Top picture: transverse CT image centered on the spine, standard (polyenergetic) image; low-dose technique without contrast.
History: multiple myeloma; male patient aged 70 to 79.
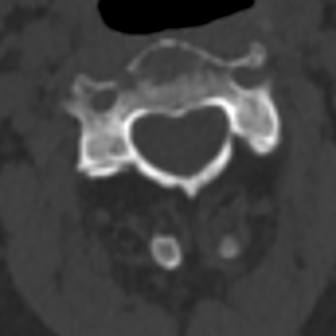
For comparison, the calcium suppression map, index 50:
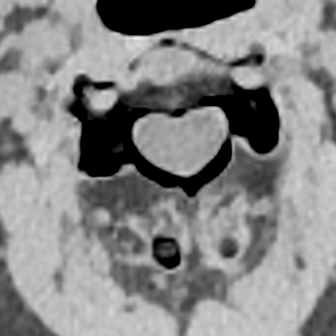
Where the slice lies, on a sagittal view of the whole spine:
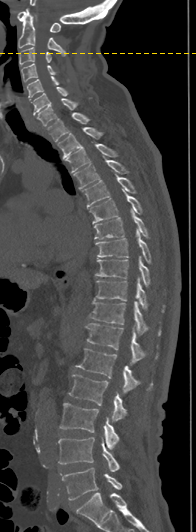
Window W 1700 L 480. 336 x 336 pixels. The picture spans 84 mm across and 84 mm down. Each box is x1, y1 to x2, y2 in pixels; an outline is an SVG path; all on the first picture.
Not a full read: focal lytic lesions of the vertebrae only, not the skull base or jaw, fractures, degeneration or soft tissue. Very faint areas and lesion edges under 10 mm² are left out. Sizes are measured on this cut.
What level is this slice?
Levels in the slice: C2 and C3.
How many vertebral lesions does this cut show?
One lytic lesion.
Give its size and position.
Lytic lesion, 2.0 x 0.9 cm, outline M162 47L189 51L194 56V68L159 83L153 77H139L131 88H122V75L138 74L141 60L150 51Z.